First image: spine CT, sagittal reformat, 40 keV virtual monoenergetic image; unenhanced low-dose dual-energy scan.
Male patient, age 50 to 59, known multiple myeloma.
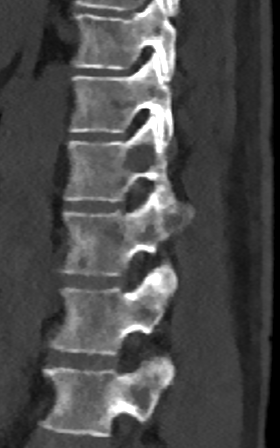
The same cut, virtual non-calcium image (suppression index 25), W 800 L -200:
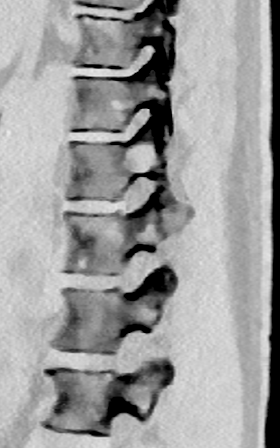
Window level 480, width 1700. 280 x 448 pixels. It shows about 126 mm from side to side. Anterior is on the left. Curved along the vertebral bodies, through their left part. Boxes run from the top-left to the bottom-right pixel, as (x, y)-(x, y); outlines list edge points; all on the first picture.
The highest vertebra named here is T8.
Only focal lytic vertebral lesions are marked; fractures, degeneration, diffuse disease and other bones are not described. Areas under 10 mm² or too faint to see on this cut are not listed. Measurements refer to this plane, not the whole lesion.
Levels shown: T8 to L2.
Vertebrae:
T8: (76, 0)-(177, 15); T9: (74, 0)-(175, 79); T10: (72, 53)-(173, 144); T11: (63, 117)-(175, 208); T12: (63, 188)-(192, 289); L1: (50, 268)-(168, 354); L2: (41, 357)-(173, 436)
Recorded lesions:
| Label | Size on this cut | Position |
|---|---|---|
| focal lytic lesion | 8 x 6 mm | (104, 21)-(119, 33) |
| focal lytic lesion | 8 x 4 mm | (111, 100)-(127, 109) |
| focal lytic lesion | 16 x 12 mm | (124, 145)-(155, 171) |
| focal lytic lesion | 6 x 4 mm | (78, 257)-(87, 268) |
| focal lytic lesion | 11 x 7 mm | (106, 224)-(123, 247) |